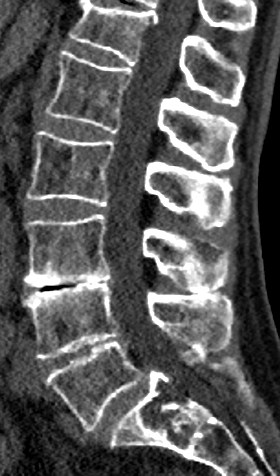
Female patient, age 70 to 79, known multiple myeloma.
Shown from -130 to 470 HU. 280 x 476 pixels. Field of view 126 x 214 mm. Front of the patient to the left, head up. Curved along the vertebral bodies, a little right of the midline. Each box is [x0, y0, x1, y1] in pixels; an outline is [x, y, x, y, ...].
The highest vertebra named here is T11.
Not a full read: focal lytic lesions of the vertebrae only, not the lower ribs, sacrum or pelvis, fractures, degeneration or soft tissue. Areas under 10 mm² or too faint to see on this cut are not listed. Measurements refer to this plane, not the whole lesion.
Sagittal CT reformat of the spine, standard (polyenergetic) image; non-contrast, dual-layer spectral CT.
Levels shown: T11 to L5.
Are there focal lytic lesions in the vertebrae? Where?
Focal osteolytic lesion, 18 x 12 mm, at [42, 143, 71, 179]; about 0 HU inside. Focal osteolytic lesion, 11 x 6 mm, at [172, 181, 186, 203]; about 10 HU inside. 21 x 6 mm focal osteolytic lesion, at [85, 223, 98, 268]; about 20 HU inside. Focal osteolytic lesion, 6 x 4 mm, at [56, 325, 65, 336].
Summary: four focal osteolytic lesions. Largest: 21 x 6 mm.